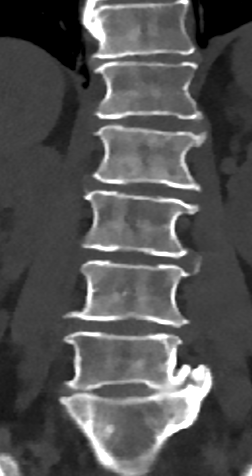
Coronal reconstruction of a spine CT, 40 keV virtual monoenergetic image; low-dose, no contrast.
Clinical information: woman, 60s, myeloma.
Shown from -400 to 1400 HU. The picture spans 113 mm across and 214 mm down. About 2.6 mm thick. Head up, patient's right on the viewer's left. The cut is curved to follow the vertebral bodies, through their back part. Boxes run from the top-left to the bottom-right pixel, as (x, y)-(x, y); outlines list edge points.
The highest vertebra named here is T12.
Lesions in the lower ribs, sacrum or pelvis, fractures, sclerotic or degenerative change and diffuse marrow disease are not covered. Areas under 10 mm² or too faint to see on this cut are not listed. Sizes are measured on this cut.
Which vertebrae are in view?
Levels shown: T12 to L5.
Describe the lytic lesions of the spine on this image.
No lytic lesion is recorded on this cut.